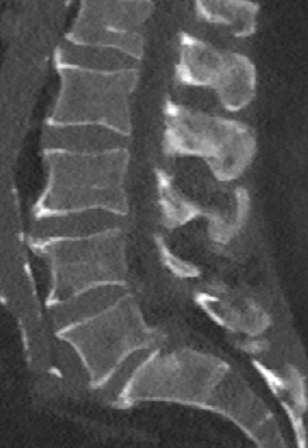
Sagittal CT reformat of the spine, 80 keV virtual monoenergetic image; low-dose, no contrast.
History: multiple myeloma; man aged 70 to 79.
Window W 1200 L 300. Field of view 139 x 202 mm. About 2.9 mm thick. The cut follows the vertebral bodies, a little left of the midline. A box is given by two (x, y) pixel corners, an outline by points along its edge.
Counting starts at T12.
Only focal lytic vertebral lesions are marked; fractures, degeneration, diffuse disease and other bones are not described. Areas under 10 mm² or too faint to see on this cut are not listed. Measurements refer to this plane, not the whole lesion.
The image shows T12 to L5.
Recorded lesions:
0.5 x 0.3 cm osteolytic lesion, at (232, 23)-(242, 29).
0.7 x 0.5 cm osteolytic lesion, at (57, 288)-(70, 299).
0.6 x 0.4 cm osteolytic lesion, at (106, 337)-(115, 348).